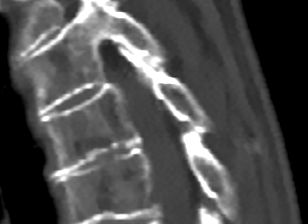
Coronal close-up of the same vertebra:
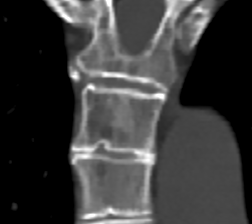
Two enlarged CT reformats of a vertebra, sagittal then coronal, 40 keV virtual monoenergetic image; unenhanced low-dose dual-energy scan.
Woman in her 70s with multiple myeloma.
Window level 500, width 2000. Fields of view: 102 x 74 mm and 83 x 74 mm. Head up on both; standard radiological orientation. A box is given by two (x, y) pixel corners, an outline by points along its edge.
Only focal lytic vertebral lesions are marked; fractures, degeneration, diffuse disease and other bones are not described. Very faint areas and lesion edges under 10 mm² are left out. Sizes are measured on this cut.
Region: thoracic spine.
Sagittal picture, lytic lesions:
19 mm osteolytic lesion, outline (56, 47) (66, 53) (67, 59) (75, 69) (80, 70) (82, 81) (73, 81) (69, 88) (47, 102) (48, 92) (54, 86) (53, 81) (56, 77) (56, 68) (48, 54). 12 mm osteolytic lesion, at (73, 136)-(109, 155). 12 mm osteolytic lesion, at (101, 94)-(120, 130). Osteolytic lesion, 13 mm, at (96, 171)-(117, 209). 13 mm osteolytic lesion, outline (126, 169) (135, 171) (135, 180) (142, 182) (142, 203) (140, 205) (138, 195) (133, 190) (133, 183) (123, 179) (123, 172).
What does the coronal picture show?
9 mm osteolytic lesion, at (90, 119)-(111, 138).
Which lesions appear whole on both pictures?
Sagittal (73, 136)-(109, 155) matches coronal (90, 119)-(111, 138); AP 12 mm, transverse 7 mm, craniocaudal 6 mm.